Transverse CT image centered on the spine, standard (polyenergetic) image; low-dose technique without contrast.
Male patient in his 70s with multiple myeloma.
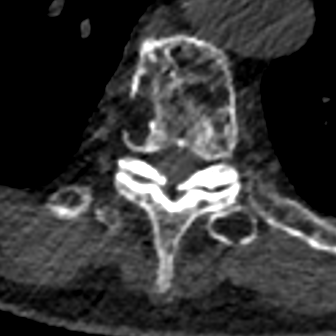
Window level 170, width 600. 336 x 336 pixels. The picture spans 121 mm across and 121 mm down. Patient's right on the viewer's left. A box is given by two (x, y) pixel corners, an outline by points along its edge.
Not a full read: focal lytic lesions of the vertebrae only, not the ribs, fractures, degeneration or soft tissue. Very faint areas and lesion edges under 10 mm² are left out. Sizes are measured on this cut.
Thoracic spine.
Vertebra: (113, 35)-(244, 289).
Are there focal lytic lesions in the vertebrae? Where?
| Label | Size on this cut | Position |
|---|---|---|
| focal lytic lesion | 26 mm, about -50 HU inside | (127, 73)-(153, 144) |
| focal lytic lesion | 17 mm, about -60 HU inside | seen as 3 separate areas, of which the first was measured, (184, 82)-(229, 110), outline (177, 46) (180, 47) (185, 57) (189, 57) (194, 50) (197, 50) (199, 53) (197, 61) (209, 60) (210, 71) (206, 75) (200, 72) (182, 72) (170, 54) (170, 50) and (214, 120)-(226, 132) |
| focal lytic lesion | 11 mm, about -70 HU inside | (219, 217)-(248, 238) |